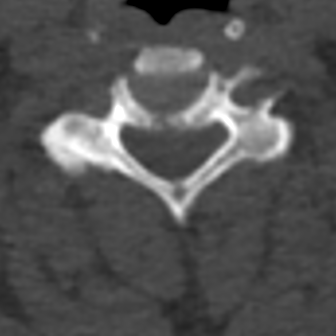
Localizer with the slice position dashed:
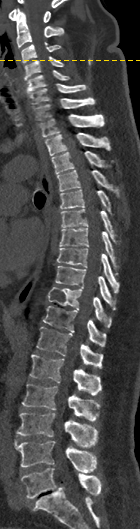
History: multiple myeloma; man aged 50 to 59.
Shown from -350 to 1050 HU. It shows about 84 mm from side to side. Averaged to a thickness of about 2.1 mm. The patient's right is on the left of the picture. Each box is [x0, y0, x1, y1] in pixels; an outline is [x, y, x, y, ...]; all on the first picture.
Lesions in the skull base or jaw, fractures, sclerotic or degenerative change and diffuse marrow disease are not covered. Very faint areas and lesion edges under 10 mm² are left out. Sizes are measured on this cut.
Top picture: transverse CT image centered on the spine, standard (polyenergetic) image; unenhanced low-dose dual-energy scan.
Levels in the slice: C3 and C4.
Spine lesions on this image:
No focal lytic lesion is marked on this image.